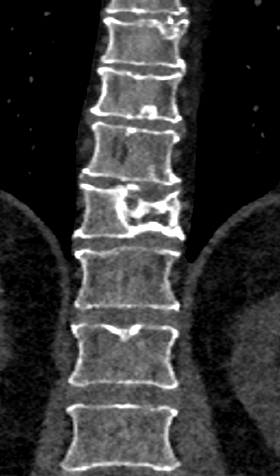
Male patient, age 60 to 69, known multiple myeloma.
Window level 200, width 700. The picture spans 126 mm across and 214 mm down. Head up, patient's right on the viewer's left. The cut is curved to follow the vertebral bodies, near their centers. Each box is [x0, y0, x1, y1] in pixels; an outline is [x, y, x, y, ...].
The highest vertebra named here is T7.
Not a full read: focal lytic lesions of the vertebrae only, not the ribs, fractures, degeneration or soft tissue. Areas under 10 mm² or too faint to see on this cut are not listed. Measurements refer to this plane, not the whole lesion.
Coronal reconstruction of a spine CT, standard (polyenergetic) image; non-contrast, dual-layer spectral CT.
The image shows T7 to L2.
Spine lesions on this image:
Focal lytic lesion, 12 x 6 mm, at [108, 76, 120, 102]. Focal lytic lesion, 12 x 7 mm, at [158, 80, 172, 106]. 13 x 8 mm focal lytic lesion, at [112, 137, 128, 164]. Focal lytic lesion, 8 x 6 mm, at [125, 193, 140, 208]. Focal lytic lesion, 12 x 5 mm, at [142, 214, 168, 224]. Focal lytic lesion, 6 x 4 mm, at [156, 255, 165, 266].
Total: six focal lytic lesions.